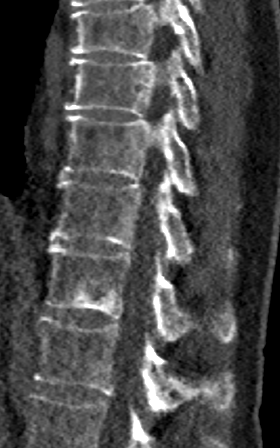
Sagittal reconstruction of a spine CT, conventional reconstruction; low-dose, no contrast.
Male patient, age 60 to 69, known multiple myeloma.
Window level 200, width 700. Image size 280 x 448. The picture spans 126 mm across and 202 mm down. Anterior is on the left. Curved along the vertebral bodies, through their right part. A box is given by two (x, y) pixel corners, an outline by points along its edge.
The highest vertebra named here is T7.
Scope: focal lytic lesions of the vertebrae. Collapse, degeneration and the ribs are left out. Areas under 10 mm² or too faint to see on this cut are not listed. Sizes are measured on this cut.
The image shows T7 to L2.
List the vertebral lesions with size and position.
| Label | Size on this cut | Position |
|---|---|---|
| osteolytic lesion | 0.6 x 0.5 cm | (85, 129)-(96, 139) |
| osteolytic lesion | 0.7 x 0.5 cm | (55, 279)-(65, 293) |